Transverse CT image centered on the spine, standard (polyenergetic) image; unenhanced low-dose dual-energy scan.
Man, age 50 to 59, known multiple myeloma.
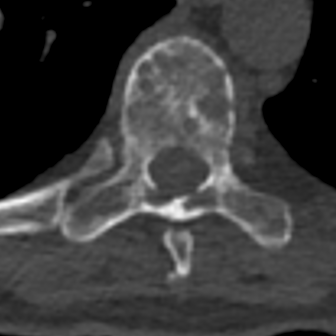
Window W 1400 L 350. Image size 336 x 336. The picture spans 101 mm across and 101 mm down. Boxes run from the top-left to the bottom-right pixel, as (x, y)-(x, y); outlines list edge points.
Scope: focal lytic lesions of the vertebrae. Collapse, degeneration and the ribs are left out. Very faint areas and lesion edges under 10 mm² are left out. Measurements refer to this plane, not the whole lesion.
Region: thoracic spine.
The vertebra's cross-section is at (60, 36)-(290, 247).
Lesions:
Lytic lesion, 16 x 9 mm, seen as 3 separate areas, of which the first was measured, (197, 69)-(228, 120), (155, 56)-(185, 71) and (139, 79)-(153, 94); attenuation near 70 HU.
Lytic lesion, 8 x 4 mm, at (190, 191)-(215, 205).